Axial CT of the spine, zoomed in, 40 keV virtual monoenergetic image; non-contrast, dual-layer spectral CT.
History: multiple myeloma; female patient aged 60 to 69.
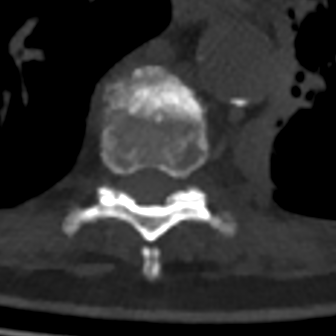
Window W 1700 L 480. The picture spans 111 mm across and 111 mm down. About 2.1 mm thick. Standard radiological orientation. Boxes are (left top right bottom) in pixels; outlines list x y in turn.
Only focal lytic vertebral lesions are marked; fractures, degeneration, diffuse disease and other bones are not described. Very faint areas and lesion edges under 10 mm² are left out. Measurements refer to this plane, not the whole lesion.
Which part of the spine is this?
Thoracic spine.
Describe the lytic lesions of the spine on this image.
- 0.9 x 0.5 cm focal lytic lesion, at (181 141 198 166).